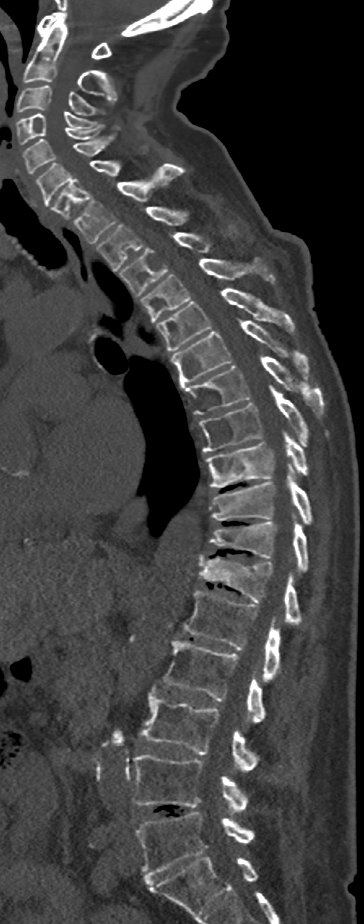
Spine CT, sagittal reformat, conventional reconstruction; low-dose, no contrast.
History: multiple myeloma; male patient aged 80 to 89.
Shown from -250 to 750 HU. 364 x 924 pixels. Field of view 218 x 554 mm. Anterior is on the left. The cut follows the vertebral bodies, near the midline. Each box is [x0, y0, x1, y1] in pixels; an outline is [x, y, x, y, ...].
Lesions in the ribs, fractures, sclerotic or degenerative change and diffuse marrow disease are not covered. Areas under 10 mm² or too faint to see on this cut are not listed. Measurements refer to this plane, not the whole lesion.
The image shows C1 to L5.
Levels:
C1: [38, 13, 111, 59]; C2: [23, 15, 116, 102]; C3: [17, 85, 101, 115]; C4: [17, 111, 98, 144]; C5: [23, 126, 102, 173]; C6: [36, 141, 108, 205]; C7: [51, 161, 120, 218]; T1: [74, 164, 183, 243]; T2: [97, 207, 185, 270]; T3: [119, 233, 208, 296]; T4: [141, 259, 273, 321]; T5: [157, 289, 294, 351]; T6: [171, 320, 309, 384]; T7: [182, 357, 323, 415]; T8: [199, 386, 307, 451]; T9: [206, 434, 307, 487]; T10: [212, 466, 311, 523]; T11: [211, 522, 307, 570]; T12: [199, 557, 299, 622]; L1: [184, 592, 279, 680]; L2: [163, 642, 265, 722]; L3: [141, 694, 257, 770]; L4: [132, 755, 247, 811]; L5: [136, 813, 253, 873]
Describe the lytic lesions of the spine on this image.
[{"label": "focal lytic lesion", "size": "0.8 x 0.3 cm", "location": "[35, 52, 41, 64]"},
{"label": "focal lytic lesion", "size": "0.8 x 0.6 cm", "location": "[87, 79, 97, 90]"},
{"label": "focal lytic lesion", "size": "0.9 x 0.6 cm", "location": "[33, 118, 42, 132]", "density": "about 60 HU inside"},
{"label": "focal lytic lesion", "size": "0.9 x 0.4 cm", "location": "[58, 196, 66, 210]"},
{"label": "focal lytic lesion", "size": "0.6 x 0.4 cm", "location": "[104, 244, 112, 251]"},
{"label": "focal lytic lesion", "size": "0.9 x 0.7 cm", "location": "[136, 272, 149, 285]", "density": "about 30 HU inside"},
{"label": "focal lytic lesion", "size": "1.2 x 1.0 cm", "location": "[145, 254, 162, 270]", "density": "about 40 HU inside"},
{"label": "focal lytic lesion", "size": "1.1 x 0.8 cm", "location": "[149, 298, 166, 310]", "density": "about 20 HU inside"},
{"label": "focal lytic lesion", "size": "0.8 x 0.6 cm", "location": "[167, 321, 177, 333]"},
{"label": "focal lytic lesion", "size": "1.6 x 1.1 cm", "location": "outline [191, 353, 192, 356, 200, 364, 201, 370, 199, 370, 191, 378, 188, 378, 186, 377, 186, 370, 183, 367, 183, 358]", "density": "about 40 HU inside"},
{"label": "focal lytic lesion", "size": "1.7 x 1.4 cm", "location": "outline [200, 388, 213, 389, 217, 391, 221, 397, 221, 403, 219, 405, 210, 406, 206, 411, 201, 411, 197, 409, 194, 404, 194, 401, 197, 397, 197, 391]", "density": "about 10 HU inside"},
{"label": "focal lytic lesion", "size": "2.0 x 1.5 cm", "location": "outline [222, 418, 225, 418, 227, 420, 232, 430, 232, 438, 228, 442, 216, 447, 212, 447, 212, 442, 210, 439, 210, 435, 206, 429, 206, 424, 209, 421, 216, 421]", "density": "about 20 HU inside"},
{"label": "focal lytic lesion", "size": "0.9 x 0.6 cm", "location": "in 3 parts (size of the first), [213, 458, 222, 472], [228, 458, 233, 467] and [236, 465, 243, 471]", "density": "about 30 HU inside"},
{"label": "focal lytic lesion", "size": "0.8 x 0.3 cm", "location": "[222, 534, 233, 541]"},
{"label": "focal lytic lesion", "size": "1.9 x 1.0 cm", "location": "outline [185, 650, 190, 651, 190, 666, 188, 668, 187, 673, 184, 676, 174, 678, 170, 674, 176, 663, 176, 656, 179, 652]", "density": "about -10 HU inside"},
{"label": "focal lytic lesion", "size": "1.8 x 1.1 cm", "location": "outline [162, 704, 165, 704, 170, 708, 183, 707, 185, 708, 185, 714, 176, 723, 171, 723, 163, 719, 158, 719, 158, 710]", "density": "about 10 HU inside"},
{"label": "focal lytic lesion", "size": "0.9 x 0.6 cm", "location": "[147, 836, 158, 849]", "density": "about -20 HU inside"}]